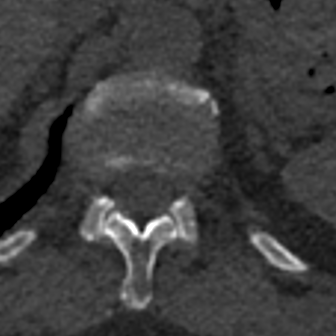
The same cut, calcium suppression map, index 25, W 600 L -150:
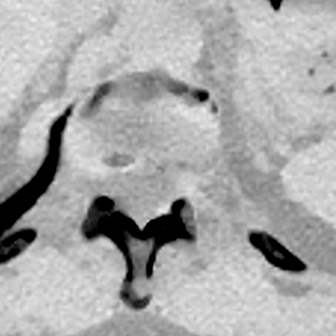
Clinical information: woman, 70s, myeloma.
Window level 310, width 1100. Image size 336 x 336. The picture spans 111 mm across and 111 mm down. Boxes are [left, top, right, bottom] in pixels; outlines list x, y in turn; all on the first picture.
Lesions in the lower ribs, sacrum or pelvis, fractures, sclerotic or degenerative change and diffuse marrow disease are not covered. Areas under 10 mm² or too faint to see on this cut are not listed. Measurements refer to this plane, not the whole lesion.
Top picture: axial CT of the spine, zoomed in, conventional reconstruction; low-dose, no contrast.
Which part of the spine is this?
Thoracic and lumbar spine.
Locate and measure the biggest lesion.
Osteolytic lesion, 6 x 5 mm, at [135, 279, 149, 295].